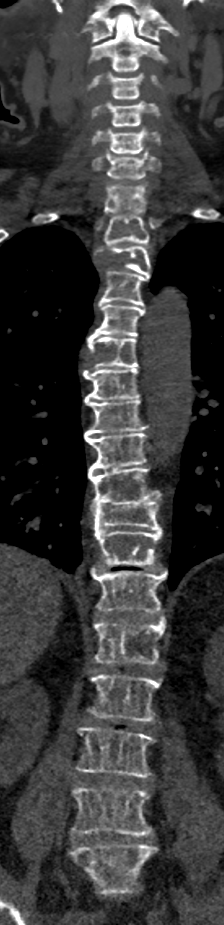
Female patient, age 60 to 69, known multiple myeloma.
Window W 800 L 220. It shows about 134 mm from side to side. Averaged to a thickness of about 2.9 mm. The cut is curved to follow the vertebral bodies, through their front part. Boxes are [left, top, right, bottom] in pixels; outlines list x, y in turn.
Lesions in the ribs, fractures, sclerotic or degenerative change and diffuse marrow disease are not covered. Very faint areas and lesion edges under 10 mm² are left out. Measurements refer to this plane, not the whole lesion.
Coronal CT reformat of the spine, conventional reconstruction; unenhanced low-dose dual-energy scan.
Vertebrae in view: C1 to L5.
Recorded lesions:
| Label | Size on this cut | Position |
|---|---|---|
| focal osteolytic lesion | 1.2 x 0.8 cm | [116, 42, 134, 55] |
| focal osteolytic lesion | 0.5 x 0.4 cm | [108, 200, 114, 207] |
| focal osteolytic lesion | 2.2 x 1.2 cm | [110, 219, 145, 238] |
| focal osteolytic lesion | 2.1 x 1.1 cm | outline [138, 250, 143, 255, 146, 269, 142, 269, 141, 266, 135, 262, 122, 264, 118, 259, 115, 258, 114, 255, 121, 252, 128, 252, 129, 256, 134, 259, 137, 256, 136, 252] |
| focal osteolytic lesion | 2.0 x 1.4 cm | outline [115, 274, 123, 278, 118, 286, 118, 288, 121, 290, 128, 282, 134, 282, 131, 291, 135, 294, 136, 298, 132, 294, 124, 294, 120, 296, 108, 295, 111, 290, 116, 287, 115, 283, 110, 278] |
| focal osteolytic lesion | 1.0 x 0.6 cm | in 2 parts (size of the first), [120, 310, 133, 321] and [109, 320, 117, 327] |
| focal osteolytic lesion | 2.6 x 1.2 cm | [90, 344, 131, 364] |
| focal osteolytic lesion | 1.0 x 0.8 cm | [100, 382, 115, 396] |
| focal osteolytic lesion | 1.0 x 0.8 cm | [119, 373, 131, 388] |
| focal osteolytic lesion | 1.3 x 0.8 cm | [108, 406, 128, 420] |
| focal osteolytic lesion | 1.3 x 0.6 cm | in 2 parts (size of the first), [103, 450, 124, 461] and [121, 437, 128, 451] |
| focal osteolytic lesion | 2.5 x 1.6 cm | [99, 473, 140, 499] |
| focal osteolytic lesion | 2.0 x 0.9 cm | [116, 508, 148, 522] |
| focal osteolytic lesion | 2.9 x 1.5 cm | outline [114, 535, 143, 536, 150, 538, 152, 542, 151, 546, 146, 549, 143, 559, 136, 558, 141, 549, 138, 546, 134, 546, 131, 549, 131, 554, 126, 559, 120, 559, 115, 553, 109, 552, 105, 546, 105, 540] |
| focal osteolytic lesion | 1.8 x 1.5 cm | in 3 parts (size of the first), [126, 631, 152, 656], [103, 640, 109, 654] and [109, 628, 116, 636] |
| focal osteolytic lesion | 1.3 x 1.0 cm | in 2 parts (size of the first), [108, 679, 125, 699] and [140, 687, 147, 716] |
| focal osteolytic lesion | 1.7 x 0.7 cm | [84, 731, 99, 756] |
| focal osteolytic lesion | 1.9 x 1.5 cm | outline [115, 734, 118, 735, 117, 739, 120, 747, 125, 743, 132, 747, 137, 746, 138, 748, 131, 754, 123, 753, 120, 750, 116, 760, 109, 758, 108, 749, 110, 744, 108, 741] |
| focal osteolytic lesion | 0.6 x 0.5 cm | in 3 parts (size of the first), [129, 811, 136, 819], [118, 797, 123, 806] and [106, 810, 111, 816] |
| focal osteolytic lesion | 0.7 x 0.5 cm | [79, 852, 87, 861] |
| focal osteolytic lesion | 0.9 x 0.6 cm | [128, 849, 138, 862] |